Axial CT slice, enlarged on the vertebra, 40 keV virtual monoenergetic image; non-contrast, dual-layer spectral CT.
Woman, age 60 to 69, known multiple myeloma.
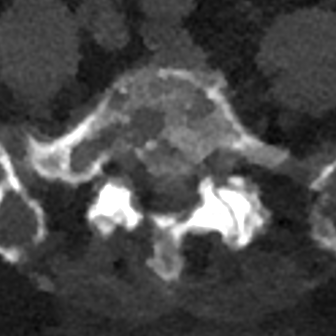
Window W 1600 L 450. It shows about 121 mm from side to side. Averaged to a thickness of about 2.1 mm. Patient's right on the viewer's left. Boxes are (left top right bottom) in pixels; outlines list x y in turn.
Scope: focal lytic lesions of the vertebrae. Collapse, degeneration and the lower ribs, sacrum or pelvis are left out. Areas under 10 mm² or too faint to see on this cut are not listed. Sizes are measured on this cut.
Region: lumbar spine.
Vertebra: (29 69 283 277).
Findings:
32 x 13 mm focal osteolytic lesion, seen as 2 separate areas, of which the first was measured, outline (142 107 149 107 164 114 164 126 155 138 149 139 140 147 135 147 119 137 100 150 95 157 89 156 83 142 96 139 100 132 112 123 122 125 128 123 130 116) and (153 139 179 155). 6 x 5 mm focal osteolytic lesion, at (111 91 126 108). 11 x 9 mm focal osteolytic lesion, at (187 89 214 119).
In all, three focal osteolytic lesions on this image. The largest measures 32 x 13 mm.